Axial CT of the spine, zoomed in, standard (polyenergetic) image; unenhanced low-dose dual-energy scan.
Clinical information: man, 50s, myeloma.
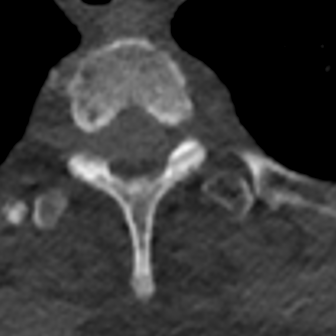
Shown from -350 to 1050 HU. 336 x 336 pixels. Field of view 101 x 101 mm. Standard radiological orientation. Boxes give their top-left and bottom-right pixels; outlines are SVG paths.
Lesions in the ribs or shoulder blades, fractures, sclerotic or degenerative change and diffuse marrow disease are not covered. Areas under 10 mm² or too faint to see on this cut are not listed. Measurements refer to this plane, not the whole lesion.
Thoracic spine.
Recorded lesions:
| Label | Size on this cut | Position |
|---|---|---|
| focal osteolytic lesion | 5 by 4 mm | x1=81 y1=67 x2=96 y2=79 |